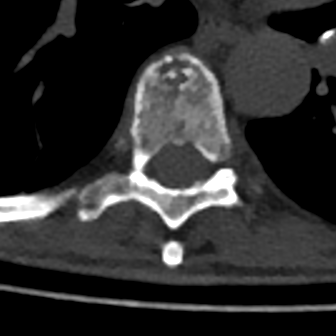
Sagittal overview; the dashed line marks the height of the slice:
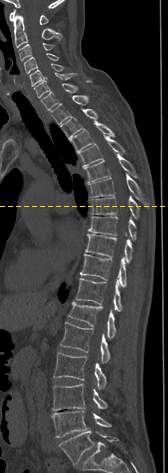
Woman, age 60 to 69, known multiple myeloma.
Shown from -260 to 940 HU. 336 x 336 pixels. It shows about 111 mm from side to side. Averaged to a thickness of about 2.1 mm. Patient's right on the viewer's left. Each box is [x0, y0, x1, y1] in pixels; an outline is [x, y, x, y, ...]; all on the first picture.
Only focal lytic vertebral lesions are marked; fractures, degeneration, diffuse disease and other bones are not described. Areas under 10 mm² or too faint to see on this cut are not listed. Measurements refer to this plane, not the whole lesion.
First image: transverse CT image centered on the spine, 40 keV virtual monoenergetic image; low-dose technique without contrast.
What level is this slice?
The slice cuts parts of T6 and T7.
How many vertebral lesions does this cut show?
Two lytic lesions.
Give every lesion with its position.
- 9 by 4 mm lytic lesion, at [160, 59, 185, 72].
- 8 by 5 mm lytic lesion, at [166, 73, 184, 95].